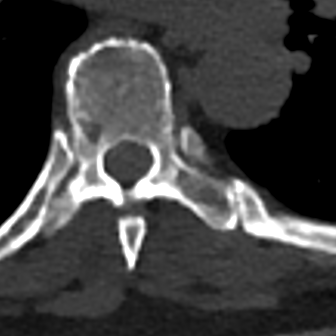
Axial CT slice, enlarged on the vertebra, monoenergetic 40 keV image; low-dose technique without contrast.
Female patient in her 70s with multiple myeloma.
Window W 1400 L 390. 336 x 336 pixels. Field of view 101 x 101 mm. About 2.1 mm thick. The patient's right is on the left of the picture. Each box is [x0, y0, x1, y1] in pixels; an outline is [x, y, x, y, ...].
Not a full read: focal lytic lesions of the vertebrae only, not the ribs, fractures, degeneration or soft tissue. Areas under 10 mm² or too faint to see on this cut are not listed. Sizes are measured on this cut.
Thoracic spine.
Levels in the slice: T7 and T8.
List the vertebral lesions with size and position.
6 x 5 mm focal lytic lesion, at [85, 124, 100, 142].